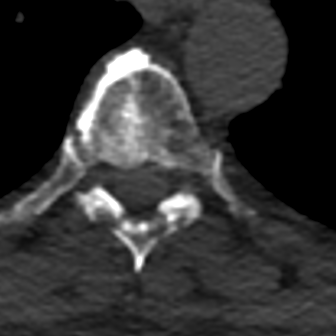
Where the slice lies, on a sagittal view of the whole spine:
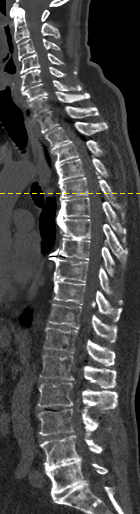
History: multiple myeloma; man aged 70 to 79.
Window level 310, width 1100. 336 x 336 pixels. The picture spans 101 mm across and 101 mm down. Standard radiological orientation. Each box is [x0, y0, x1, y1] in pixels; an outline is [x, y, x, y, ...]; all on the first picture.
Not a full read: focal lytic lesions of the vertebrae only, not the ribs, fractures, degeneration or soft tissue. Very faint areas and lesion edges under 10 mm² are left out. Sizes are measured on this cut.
First image: axial CT slice, enlarged on the vertebra, standard (polyenergetic) image; non-contrast, dual-layer spectral CT.
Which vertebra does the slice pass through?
The slice cuts parts of T5 and T6.
Vertebra: [76, 48, 205, 272].
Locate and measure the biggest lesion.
- Lytic lesion, 21 by 7 mm, outline [145, 72, 159, 81, 160, 91, 169, 95, 168, 102, 178, 107, 176, 117, 188, 124, 182, 131, 171, 128, 161, 112, 145, 99, 141, 90, 141, 77].